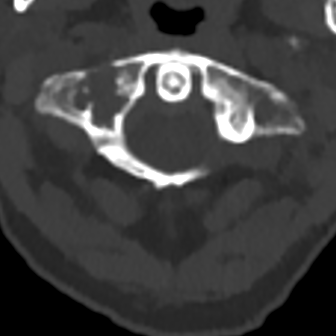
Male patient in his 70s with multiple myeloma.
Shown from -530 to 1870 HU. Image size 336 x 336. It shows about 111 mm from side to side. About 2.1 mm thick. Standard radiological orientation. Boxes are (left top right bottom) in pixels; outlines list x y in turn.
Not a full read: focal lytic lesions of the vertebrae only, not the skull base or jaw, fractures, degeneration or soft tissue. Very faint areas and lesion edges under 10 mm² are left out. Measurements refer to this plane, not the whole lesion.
Axial CT slice, enlarged on the vertebra, 40 keV virtual monoenergetic image; non-contrast, dual-layer spectral CT.
Levels in the slice: C1 and C2.
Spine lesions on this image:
- Focal osteolytic lesion, 2.0 x 1.4 cm, at (79 66 124 124).